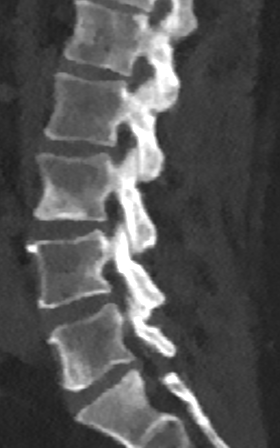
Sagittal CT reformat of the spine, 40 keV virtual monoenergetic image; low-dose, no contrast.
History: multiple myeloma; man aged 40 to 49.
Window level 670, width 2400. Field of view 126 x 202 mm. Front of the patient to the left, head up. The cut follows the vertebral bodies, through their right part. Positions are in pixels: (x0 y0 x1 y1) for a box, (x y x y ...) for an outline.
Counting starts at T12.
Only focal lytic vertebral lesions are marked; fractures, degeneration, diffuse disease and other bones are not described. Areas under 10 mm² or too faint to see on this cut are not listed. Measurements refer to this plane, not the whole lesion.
Vertebrae in view: T12 to L5.
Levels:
T12: (117 0 196 38); L1: (63 0 179 110); L2: (46 73 162 180); L3: (35 149 155 251); L4: (27 225 164 318); L5: (50 305 175 390)
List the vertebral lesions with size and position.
Lytic lesion, 5 by 3 mm, at (96 28 104 35).
Total: one lytic lesion.